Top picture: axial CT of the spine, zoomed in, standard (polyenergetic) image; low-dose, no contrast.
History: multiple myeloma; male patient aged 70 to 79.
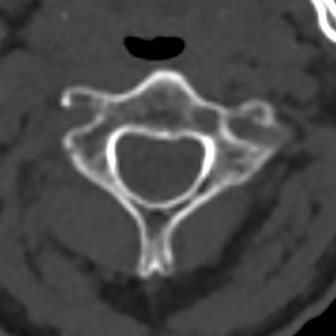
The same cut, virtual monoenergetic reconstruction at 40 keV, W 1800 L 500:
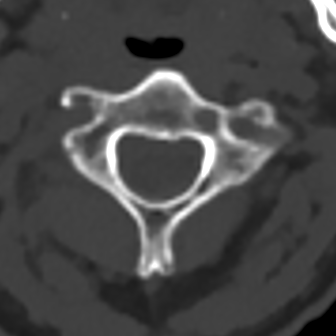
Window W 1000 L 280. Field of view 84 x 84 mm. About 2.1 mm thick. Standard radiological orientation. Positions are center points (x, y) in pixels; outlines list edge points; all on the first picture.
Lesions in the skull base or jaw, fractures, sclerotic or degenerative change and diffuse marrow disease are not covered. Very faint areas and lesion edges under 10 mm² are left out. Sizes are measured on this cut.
This is C2.
Spine lesions on this image:
[{"label": "osteolytic lesion", "size": "9 by 4 mm", "location": "center (163, 115)"},
{"label": "osteolytic lesion", "size": "5 by 4 mm", "location": "center (204, 120)"}]